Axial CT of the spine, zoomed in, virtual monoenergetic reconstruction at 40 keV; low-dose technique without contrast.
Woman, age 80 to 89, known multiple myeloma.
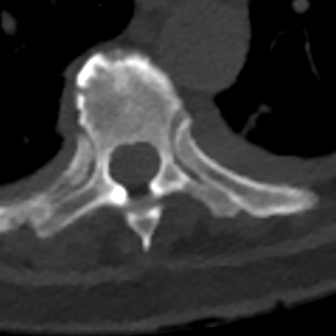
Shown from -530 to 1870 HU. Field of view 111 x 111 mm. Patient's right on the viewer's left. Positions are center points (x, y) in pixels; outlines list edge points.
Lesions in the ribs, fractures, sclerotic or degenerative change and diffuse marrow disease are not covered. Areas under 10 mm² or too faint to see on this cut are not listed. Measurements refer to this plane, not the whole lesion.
Thoracic spine.
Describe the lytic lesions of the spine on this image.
No lytic lesion was outlined on this cut.